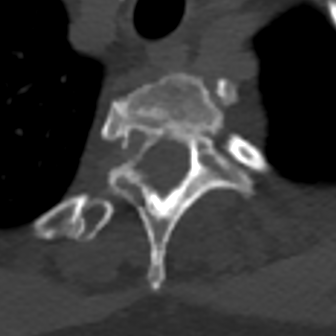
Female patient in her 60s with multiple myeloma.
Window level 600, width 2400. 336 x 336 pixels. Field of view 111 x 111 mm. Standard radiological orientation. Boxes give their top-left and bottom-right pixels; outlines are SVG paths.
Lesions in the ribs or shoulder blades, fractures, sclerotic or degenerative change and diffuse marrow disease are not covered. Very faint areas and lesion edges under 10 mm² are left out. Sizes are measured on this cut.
Transverse CT image centered on the spine, virtual monoenergetic reconstruction at 40 keV; low-dose technique without contrast.
Thoracic spine.
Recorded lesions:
9 by 5 mm focal lytic lesion, at x1=128 y1=131 x2=144 y2=156.
In all, one focal lytic lesion on this image.